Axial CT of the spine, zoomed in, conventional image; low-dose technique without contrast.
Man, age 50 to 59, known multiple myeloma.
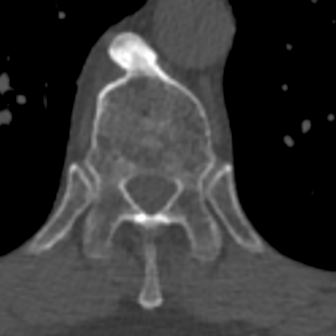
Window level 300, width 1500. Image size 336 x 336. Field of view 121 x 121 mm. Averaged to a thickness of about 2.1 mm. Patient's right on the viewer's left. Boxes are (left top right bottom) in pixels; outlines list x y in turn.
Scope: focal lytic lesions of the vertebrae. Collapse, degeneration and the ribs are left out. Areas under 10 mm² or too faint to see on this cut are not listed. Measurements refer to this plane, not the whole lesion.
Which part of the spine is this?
Region: thoracic spine.
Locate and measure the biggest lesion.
11 by 4 mm focal osteolytic lesion, at (120 79 147 91).
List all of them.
- 6 by 4 mm focal osteolytic lesion, at (97 136 109 150).
- 11 by 4 mm focal osteolytic lesion, at (120 79 147 91).
- 9 by 4 mm focal osteolytic lesion, at (183 115 201 135).
- 6 by 4 mm focal osteolytic lesion, at (184 160 200 170).